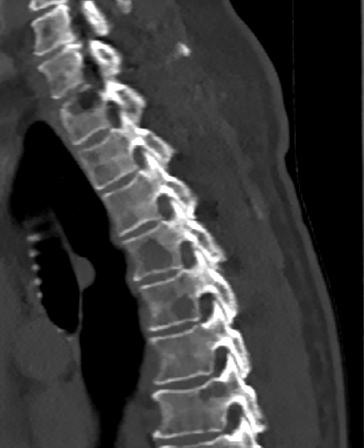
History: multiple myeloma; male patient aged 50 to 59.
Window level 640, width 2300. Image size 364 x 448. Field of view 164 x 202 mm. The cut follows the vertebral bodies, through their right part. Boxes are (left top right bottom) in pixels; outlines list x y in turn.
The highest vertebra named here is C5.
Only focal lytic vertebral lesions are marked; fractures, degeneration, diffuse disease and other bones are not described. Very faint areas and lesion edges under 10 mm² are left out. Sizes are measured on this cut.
Sagittal reconstruction of a spine CT, monoenergetic 40 keV image; non-contrast, dual-layer spectral CT.
Levels shown: C5 to T8.
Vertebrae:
C5: (29 0 130 10)
C6: (32 0 109 55)
C7: (38 41 119 98)
T1: (60 75 143 145)
T2: (77 111 172 189)
T3: (101 154 195 235)
T4: (123 202 222 280)
T5: (140 250 237 329)
T6: (149 304 250 384)
T7: (153 355 265 437)
T8: (160 418 260 447)
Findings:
Lytic lesion, 4 mm, at (42 27 50 36). 10 mm lytic lesion, at (77 90 96 109). Lytic lesion, 5 mm, at (88 153 98 161). 10 mm lytic lesion, at (94 166 114 180). 8 mm lytic lesion, at (121 213 136 228). Lytic lesion, 16 mm, at (138 238 172 270). 17 mm lytic lesion, outline (170 288 174 289 176 294 174 296 175 298 186 294 191 301 193 308 189 317 182 319 178 318 171 310 175 299 169 298 164 300 160 296 161 292). Lytic lesion, 13 mm, at (199 382 225 401).
In all, eight lytic lesions on this image.